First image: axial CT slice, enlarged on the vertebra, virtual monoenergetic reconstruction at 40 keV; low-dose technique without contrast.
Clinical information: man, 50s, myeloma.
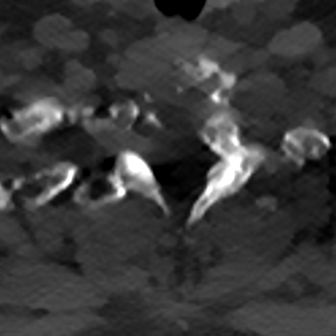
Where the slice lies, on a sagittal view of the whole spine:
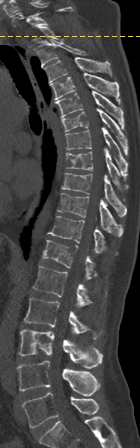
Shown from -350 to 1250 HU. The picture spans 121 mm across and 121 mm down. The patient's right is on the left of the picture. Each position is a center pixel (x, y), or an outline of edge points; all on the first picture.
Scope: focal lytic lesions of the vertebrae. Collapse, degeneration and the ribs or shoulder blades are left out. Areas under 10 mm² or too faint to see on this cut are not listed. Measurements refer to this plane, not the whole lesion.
The slice cuts parts of C7, T1 and T2.
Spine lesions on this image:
Lytic lesion, 65 mm, outline (147, 37) (198, 55) (197, 66) (174, 60) (186, 86) (217, 74) (217, 87) (207, 93) (217, 108) (198, 133) (214, 157) (186, 156) (152, 167) (124, 148) (106, 174) (111, 190) (92, 199) (90, 184) (97, 176) (83, 180) (74, 153) (93, 133) (115, 126) (111, 118) (95, 118) (82, 96).